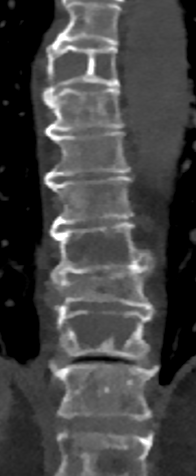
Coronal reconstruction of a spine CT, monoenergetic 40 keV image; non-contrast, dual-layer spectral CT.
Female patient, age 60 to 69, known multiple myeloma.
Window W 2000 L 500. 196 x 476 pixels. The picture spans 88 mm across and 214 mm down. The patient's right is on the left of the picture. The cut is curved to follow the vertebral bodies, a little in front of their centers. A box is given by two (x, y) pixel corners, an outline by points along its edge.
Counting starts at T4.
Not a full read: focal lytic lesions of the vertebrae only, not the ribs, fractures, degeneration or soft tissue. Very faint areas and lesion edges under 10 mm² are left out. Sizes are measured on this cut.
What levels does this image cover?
The image shows T4 to L1.
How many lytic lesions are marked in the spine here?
Nine lytic lesions.
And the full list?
- 10 mm lytic lesion, in 2 parts (size of the first), (93, 9)-(112, 27) and (74, 6)-(84, 24).
- 19 mm lytic lesion, in 2 parts (size of the first), outline (67, 52) (86, 55) (86, 68) (82, 74) (74, 75) (66, 79) (53, 80) (55, 75) (55, 58) and outline (98, 54) (110, 55) (110, 76) (108, 78) (96, 74) (96, 56).
- 8 mm lytic lesion, at (105, 100)-(115, 117).
- 29 mm lytic lesion, outline (96, 232) (110, 238) (117, 233) (123, 234) (128, 249) (127, 260) (120, 263) (100, 264) (90, 263) (86, 257) (77, 261) (68, 258) (66, 245) (73, 236) (79, 239) (85, 233).
- 14 mm lytic lesion, at (96, 281)-(126, 297).
- 33 mm lytic lesion, outline (90, 313) (120, 315) (124, 318) (138, 319) (138, 322) (134, 324) (134, 329) (120, 349) (116, 348) (113, 338) (105, 338) (94, 347) (82, 347) (76, 338) (76, 332) (73, 329) (66, 330) (66, 322) (77, 315).
- 7 mm lytic lesion, at (69, 376)-(77, 388).
- 5 mm lytic lesion, at (87, 382)-(96, 392).
- Partly shown lytic lesion, in 2 parts, outline (137, 448) (138, 452) (132, 460) (138, 464) (138, 468) (142, 472) (141, 475) (129, 475) (127, 471) (120, 474) (108, 473) (103, 475) (98, 471) (96, 460) (103, 449) (128, 451) and outline (67, 438) (73, 439) (73, 453) (82, 460) (82, 470) (78, 475) (66, 475) (68, 456) (63, 444).